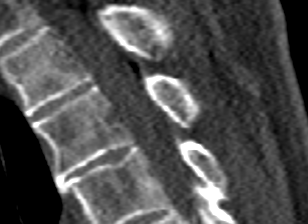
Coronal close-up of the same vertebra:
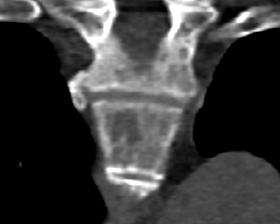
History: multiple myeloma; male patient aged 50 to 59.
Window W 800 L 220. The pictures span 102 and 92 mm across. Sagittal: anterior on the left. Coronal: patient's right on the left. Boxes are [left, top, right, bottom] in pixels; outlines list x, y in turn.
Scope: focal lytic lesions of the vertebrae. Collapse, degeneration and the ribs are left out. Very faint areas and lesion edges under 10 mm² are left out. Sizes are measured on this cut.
Two enlarged CT reformats of a vertebra, sagittal then coronal, conventional image; low-dose, no contrast.
The pictures show the thoracic spine.
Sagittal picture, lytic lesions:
- Focal osteolytic lesion, partly visible, at [0, 0, 12, 30].
- Focal osteolytic lesion, 10 x 7 mm, at [52, 117, 74, 145]; attenuation near 60 HU.
- Focal osteolytic lesion, 8 x 4 mm, at [98, 128, 119, 142].
- Focal osteolytic lesion, partly visible, seen as 2 separate areas, [87, 177, 124, 223] and [117, 168, 138, 201]; attenuation near 100 HU.
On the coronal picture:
- Focal osteolytic lesion, 6 x 3 mm, at [70, 10, 83, 22].
- Focal osteolytic lesion, 12 x 9 mm, at [112, 112, 139, 142]; attenuation near 60 HU.
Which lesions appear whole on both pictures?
Sagittal [52, 117, 74, 145] matches coronal [112, 112, 139, 142]; AP 7 mm, transverse 9 mm, craniocaudal 10 mm.